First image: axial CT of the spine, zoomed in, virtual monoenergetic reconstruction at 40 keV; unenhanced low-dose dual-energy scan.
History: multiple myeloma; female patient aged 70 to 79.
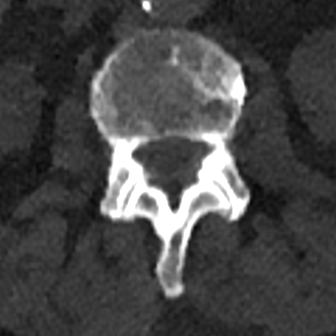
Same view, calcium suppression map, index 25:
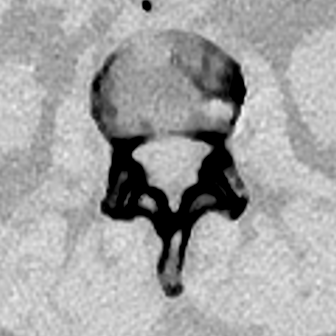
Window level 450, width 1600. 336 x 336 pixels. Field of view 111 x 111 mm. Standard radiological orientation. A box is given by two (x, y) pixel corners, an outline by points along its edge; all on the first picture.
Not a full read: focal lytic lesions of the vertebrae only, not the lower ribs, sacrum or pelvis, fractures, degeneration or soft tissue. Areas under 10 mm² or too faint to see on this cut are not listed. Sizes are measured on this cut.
Region: lumbar spine.
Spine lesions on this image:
11 by 6 mm focal osteolytic lesion, outline (214, 100) (220, 100) (231, 111) (231, 115) (225, 115) (222, 110) (218, 112) (217, 117) (214, 111) (212, 114) (209, 111) (204, 113) (199, 111) (199, 104) (205, 105).
In all, one focal osteolytic lesion on this image.